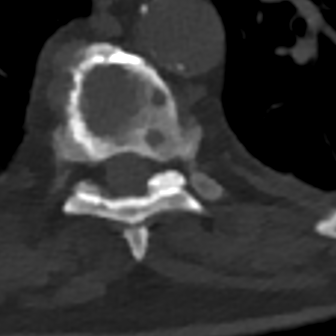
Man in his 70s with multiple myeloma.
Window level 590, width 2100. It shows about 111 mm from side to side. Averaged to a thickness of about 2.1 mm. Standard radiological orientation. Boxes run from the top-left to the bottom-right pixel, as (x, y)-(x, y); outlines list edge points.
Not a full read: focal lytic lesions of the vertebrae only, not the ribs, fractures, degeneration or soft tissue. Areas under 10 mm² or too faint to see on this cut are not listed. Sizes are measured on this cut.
Axial CT of the spine, zoomed in, monoenergetic 40 keV image; non-contrast, dual-layer spectral CT.
Thoracic spine.
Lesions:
- Osteolytic lesion, 25 mm, outline (110, 64) (123, 67) (128, 78) (138, 80) (135, 91) (138, 111) (116, 133) (98, 136) (80, 109) (83, 82) (95, 67).
- Osteolytic lesion, 7 mm, at (145, 129)-(164, 145).
- Osteolytic lesion, 6 mm, at (151, 90)-(165, 104).